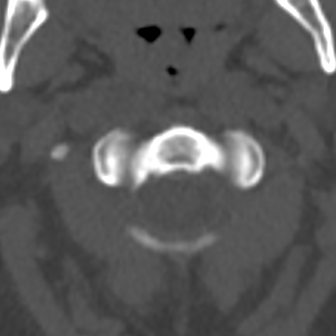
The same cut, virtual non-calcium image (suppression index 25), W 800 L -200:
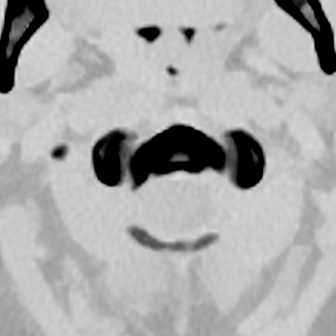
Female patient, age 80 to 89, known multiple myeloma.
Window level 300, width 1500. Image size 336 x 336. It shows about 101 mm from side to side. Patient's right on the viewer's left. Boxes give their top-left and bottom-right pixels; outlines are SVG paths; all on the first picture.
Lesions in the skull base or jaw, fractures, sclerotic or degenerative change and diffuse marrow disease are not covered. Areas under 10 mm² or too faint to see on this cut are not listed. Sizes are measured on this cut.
Top picture: spine CT, axial close-up, conventional image; low-dose, no contrast.
The slice cuts parts of C1 and C2.
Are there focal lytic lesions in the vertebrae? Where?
No lytic lesion is recorded on this cut.